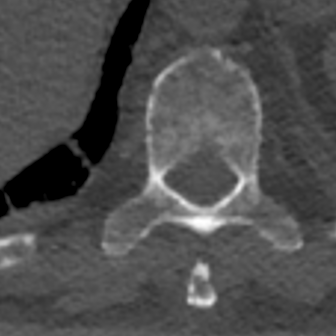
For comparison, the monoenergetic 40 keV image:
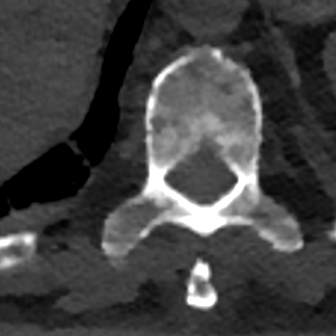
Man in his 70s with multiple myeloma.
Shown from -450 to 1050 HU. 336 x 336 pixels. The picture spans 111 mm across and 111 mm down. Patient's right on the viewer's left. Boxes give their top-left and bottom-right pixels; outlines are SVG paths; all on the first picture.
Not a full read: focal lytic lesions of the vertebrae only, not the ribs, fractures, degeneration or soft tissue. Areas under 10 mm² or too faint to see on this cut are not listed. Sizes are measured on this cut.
First image: axial CT of the spine, zoomed in, conventional image; non-contrast, dual-layer spectral CT.
The slice lies in the thoracic spine.
The vertebra's cross-section is at x1=102 y1=50 x2=302 y2=254.
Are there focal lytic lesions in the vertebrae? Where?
5 mm focal osteolytic lesion, at x1=152 y1=117 x2=166 y2=132.
In all, one focal osteolytic lesion on this image.